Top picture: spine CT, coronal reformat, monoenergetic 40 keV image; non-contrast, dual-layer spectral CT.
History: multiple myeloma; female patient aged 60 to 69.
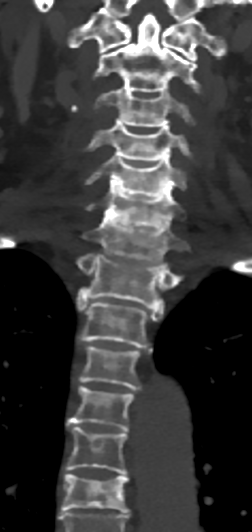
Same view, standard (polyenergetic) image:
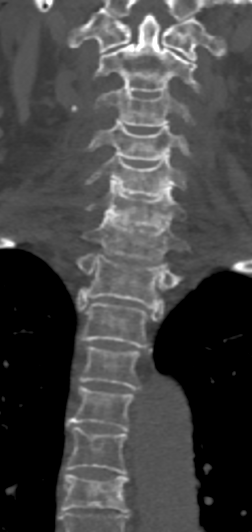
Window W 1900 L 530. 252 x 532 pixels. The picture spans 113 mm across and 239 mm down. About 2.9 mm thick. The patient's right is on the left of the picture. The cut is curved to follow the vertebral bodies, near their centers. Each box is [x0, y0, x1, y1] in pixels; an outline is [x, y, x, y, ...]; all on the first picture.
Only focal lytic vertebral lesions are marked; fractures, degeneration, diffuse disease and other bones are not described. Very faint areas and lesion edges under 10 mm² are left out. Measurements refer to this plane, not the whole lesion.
Vertebrae in view: C1 to T7.
Vertebrae:
C1: [67, 10, 226, 59]
C2: [95, 14, 198, 91]
C3: [97, 90, 190, 126]
C4: [87, 122, 189, 160]
C5: [87, 155, 186, 196]
C6: [86, 185, 186, 227]
C7: [83, 216, 189, 262]
T1: [87, 257, 159, 306]
T2: [81, 303, 147, 347]
T3: [80, 347, 139, 388]
T4: [69, 388, 133, 429]
T5: [65, 427, 126, 472]
T6: [61, 475, 126, 510]
T7: [59, 513, 127, 531]
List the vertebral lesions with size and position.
18 by 6 mm osteolytic lesion, at [123, 56, 162, 68]. 7 by 5 mm osteolytic lesion, at [156, 134, 167, 147]. Osteolytic lesion, 6 by 5 mm, at [89, 322, 99, 334]. Osteolytic lesion, 9 by 6 mm, at [117, 359, 130, 376]. 10 by 6 mm osteolytic lesion, in 2 parts (size of the first), [110, 401, 122, 422] and [85, 405, 92, 416]. Osteolytic lesion, 4 by 3 mm, at [80, 437, 87, 445]. 7 by 5 mm osteolytic lesion, at [74, 488, 85, 500].
Summary: seven osteolytic lesions. The largest measures 18 by 6 mm.